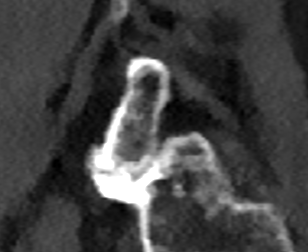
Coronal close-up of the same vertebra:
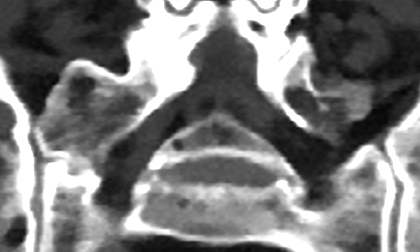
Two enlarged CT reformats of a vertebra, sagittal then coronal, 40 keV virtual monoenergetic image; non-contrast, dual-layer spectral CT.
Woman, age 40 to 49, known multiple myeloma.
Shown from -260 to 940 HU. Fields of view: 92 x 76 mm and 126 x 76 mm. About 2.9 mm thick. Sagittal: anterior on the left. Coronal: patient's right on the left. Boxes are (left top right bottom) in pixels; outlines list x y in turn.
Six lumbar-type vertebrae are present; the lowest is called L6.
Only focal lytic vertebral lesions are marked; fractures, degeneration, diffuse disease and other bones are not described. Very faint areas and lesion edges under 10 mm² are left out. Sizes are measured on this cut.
Region: lumbar spine.
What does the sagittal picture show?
Focal lytic lesion, 9 x 6 mm, at (141 73 159 102).
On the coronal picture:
11 x 8 mm focal lytic lesion, at (69 75 94 107). Focal lytic lesion, 5 x 3 mm, at (99 123 116 132). Focal lytic lesion, 7 x 5 mm, at (212 123 232 144).
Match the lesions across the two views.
The lesion at (141 73 159 102) (sagittal) is the one at (69 75 94 107) (coronal): 6 mm front to back, 8 mm side to side, 10 mm tall.